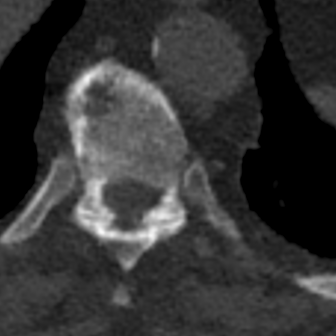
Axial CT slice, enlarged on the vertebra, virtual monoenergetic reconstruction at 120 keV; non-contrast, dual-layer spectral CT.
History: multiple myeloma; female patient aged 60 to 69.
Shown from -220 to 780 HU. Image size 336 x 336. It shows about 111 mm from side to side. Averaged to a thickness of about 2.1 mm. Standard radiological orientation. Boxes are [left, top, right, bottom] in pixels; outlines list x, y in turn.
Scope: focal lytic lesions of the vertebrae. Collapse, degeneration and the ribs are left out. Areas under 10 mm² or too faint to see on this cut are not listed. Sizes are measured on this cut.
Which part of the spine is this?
Region: thoracic spine.
The vertebra's cross-section is at [66, 60, 186, 221].
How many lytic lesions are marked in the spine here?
One focal lytic lesion.
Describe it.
13 x 10 mm focal lytic lesion, at [84, 85, 121, 118].